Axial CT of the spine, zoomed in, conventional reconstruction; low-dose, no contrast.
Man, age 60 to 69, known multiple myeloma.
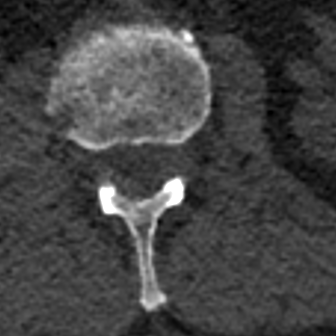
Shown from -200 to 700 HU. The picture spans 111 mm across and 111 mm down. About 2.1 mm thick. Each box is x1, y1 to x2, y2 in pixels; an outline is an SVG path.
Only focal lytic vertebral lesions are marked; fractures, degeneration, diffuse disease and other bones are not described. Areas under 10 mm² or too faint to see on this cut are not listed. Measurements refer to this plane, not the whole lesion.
The slice lies in the lumbar spine.
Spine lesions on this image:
9 x 7 mm lytic lesion, at x1=51 y1=104 x2=73 y2=130.
Summary: one lytic lesion.